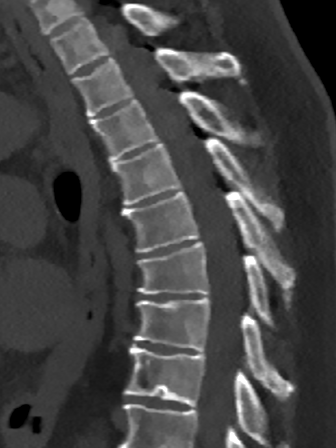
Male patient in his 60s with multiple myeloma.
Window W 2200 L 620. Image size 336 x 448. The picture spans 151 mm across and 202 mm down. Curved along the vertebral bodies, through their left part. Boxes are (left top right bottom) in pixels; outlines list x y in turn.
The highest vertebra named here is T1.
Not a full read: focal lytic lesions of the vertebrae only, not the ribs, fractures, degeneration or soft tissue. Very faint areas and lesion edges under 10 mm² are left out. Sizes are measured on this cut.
Spine CT, sagittal reformat, virtual monoenergetic reconstruction at 40 keV; unenhanced low-dose dual-energy scan.
The image shows T1 to T10.
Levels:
T1: (31 0 79 33); T2: (50 4 168 72); T3: (72 49 240 116); T4: (89 91 257 161); T5: (111 137 281 225); T6: (124 191 292 288); T7: (137 243 268 319); T8: (135 299 292 399); T9: (124 346 285 447); T10: (119 405 244 447)
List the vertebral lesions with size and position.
10 by 5 mm osteolytic lesion, at (139 367 149 387).
In all, one osteolytic lesion on this image.